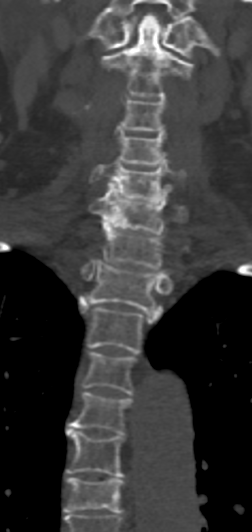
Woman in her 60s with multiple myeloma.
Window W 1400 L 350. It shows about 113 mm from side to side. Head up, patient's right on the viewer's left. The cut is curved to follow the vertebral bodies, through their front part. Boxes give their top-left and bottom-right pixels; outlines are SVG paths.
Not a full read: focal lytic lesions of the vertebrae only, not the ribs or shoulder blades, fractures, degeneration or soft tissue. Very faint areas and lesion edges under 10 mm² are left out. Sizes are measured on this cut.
Coronal CT reformat of the spine, conventional reconstruction; low-dose, no contrast.
The image shows C1 to T7.
Lesions:
Focal osteolytic lesion, 6 x 3 mm, at x1=138 y1=77 x2=145 y2=89.
Focal osteolytic lesion, 7 x 6 mm, at x1=139 y1=59 x2=151 y2=72.
Focal osteolytic lesion, 10 x 7 mm, at x1=134 y1=106 x2=152 y2=125.
Focal osteolytic lesion, 10 x 6 mm, at x1=126 y1=211 x2=147 y2=223; attenuation near 130 HU.
Focal osteolytic lesion, 13 x 7 mm, seen as 2 separate areas, of which the first was measured, outline M103 315L111 316L112 322L109 325V328L105 330L109 336L105 340L93 339L98 320H100Z and x1=124 y1=317 x2=136 y2=344; attenuation near 80 HU.
Focal osteolytic lesion, 10 x 8 mm, at x1=107 y1=365 x2=125 y2=385; attenuation near 60 HU.
Focal osteolytic lesion, 9 x 6 mm, at x1=84 y1=406 x2=98 y2=423.
Focal osteolytic lesion, 12 x 7 mm, at x1=89 y1=443 x2=113 y2=458.